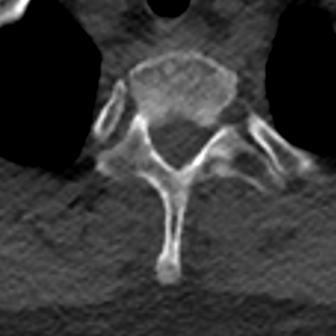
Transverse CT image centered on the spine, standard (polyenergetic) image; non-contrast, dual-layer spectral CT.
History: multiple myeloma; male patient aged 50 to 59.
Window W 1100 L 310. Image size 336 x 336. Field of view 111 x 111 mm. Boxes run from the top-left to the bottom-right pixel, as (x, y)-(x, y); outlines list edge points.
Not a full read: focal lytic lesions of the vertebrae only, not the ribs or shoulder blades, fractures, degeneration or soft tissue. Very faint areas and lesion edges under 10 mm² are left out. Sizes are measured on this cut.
The slice lies in the thoracic spine.
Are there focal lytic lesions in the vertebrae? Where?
No lytic lesion is recorded on this cut.